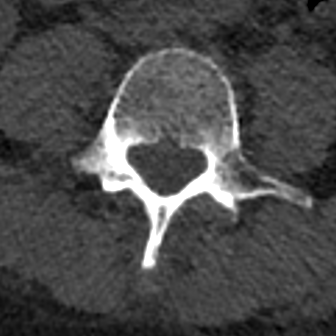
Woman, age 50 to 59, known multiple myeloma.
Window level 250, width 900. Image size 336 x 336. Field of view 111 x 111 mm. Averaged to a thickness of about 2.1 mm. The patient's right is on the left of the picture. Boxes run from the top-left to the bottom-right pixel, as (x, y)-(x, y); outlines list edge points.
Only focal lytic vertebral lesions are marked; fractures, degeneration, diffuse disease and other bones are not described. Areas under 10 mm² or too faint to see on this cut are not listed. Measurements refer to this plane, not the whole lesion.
Axial CT slice, enlarged on the vertebra, conventional image; unenhanced low-dose dual-energy scan.
The slice lies in the lumbar spine.
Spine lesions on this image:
No focal lytic lesion is marked on this image.